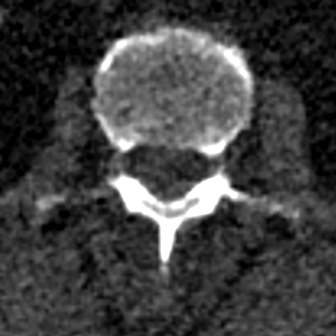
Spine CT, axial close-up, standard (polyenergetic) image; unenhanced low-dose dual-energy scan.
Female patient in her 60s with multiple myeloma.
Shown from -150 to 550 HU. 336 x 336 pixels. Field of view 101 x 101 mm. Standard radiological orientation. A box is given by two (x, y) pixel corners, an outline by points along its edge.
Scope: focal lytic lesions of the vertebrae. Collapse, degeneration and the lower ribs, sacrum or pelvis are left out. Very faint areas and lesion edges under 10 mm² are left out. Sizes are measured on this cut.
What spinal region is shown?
The slice lies in the lumbar spine.
Vertebra: (39, 29)-(298, 270).
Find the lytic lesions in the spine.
No focal lytic lesion is marked on this image.